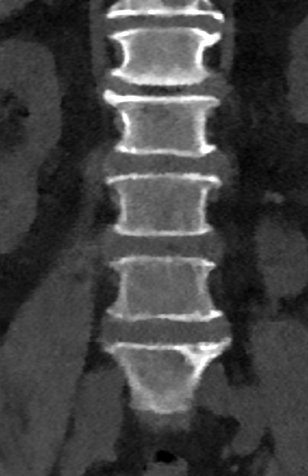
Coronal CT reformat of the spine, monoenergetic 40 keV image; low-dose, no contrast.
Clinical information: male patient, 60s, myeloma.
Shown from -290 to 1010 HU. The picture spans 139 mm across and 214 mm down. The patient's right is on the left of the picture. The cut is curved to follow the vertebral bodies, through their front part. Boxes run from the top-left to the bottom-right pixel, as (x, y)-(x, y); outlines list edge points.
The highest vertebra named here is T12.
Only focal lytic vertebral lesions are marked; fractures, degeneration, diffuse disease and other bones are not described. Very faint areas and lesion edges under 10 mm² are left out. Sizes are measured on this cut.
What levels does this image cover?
Levels shown: T12 to L5.
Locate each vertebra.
T12: (107, 0)-(223, 19)
L1: (111, 28)-(219, 85)
L2: (104, 91)-(217, 157)
L3: (106, 173)-(220, 235)
L4: (108, 257)-(221, 319)
L5: (107, 340)-(230, 412)
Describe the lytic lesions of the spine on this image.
- Partly shown focal osteolytic lesion, at (162, 0)-(186, 5).